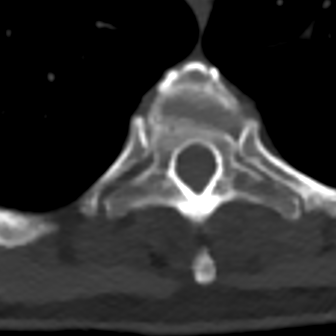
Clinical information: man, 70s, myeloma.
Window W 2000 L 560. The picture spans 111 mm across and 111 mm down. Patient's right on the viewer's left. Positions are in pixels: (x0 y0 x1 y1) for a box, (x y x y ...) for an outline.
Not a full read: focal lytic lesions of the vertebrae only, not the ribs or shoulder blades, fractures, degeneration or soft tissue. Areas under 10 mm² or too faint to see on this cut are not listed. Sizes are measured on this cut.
Transverse CT image centered on the spine, virtual monoenergetic reconstruction at 40 keV; non-contrast, dual-layer spectral CT.
Region: thoracic spine.
Vertebra: (104 112 301 221).
Findings:
No focal lytic lesion is marked on this image.